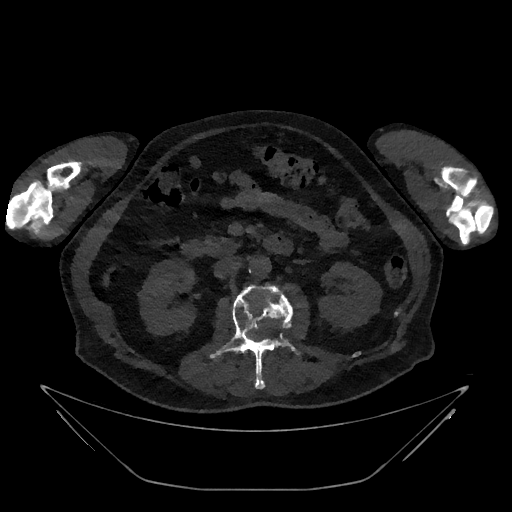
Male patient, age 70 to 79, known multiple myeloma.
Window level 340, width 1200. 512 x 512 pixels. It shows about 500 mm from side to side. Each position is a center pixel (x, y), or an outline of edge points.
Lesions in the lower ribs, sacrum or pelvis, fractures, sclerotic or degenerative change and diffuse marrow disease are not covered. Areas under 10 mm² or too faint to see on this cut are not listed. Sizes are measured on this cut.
CT, axial slice, full field of view, 40 keV virtual monoenergetic image; non-contrast, dual-layer spectral CT.
The slice lies in the lumbar spine.
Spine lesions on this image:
| Label | Size on this cut | Position |
|---|---|---|
| osteolytic lesion | 2.3 x 1.2 cm | center (241, 318) |
| osteolytic lesion | 3.6 x 2.6 cm | in 2 parts (size of the first), outline (252, 289) (267, 289) (271, 293) (279, 295) (278, 302) (274, 303) (270, 301) (269, 297) (265, 300) (267, 302) (267, 305) (262, 309) (262, 313) (259, 316) (253, 317) (249, 312) (249, 304) (243, 299) (243, 296) and center (270, 322) |